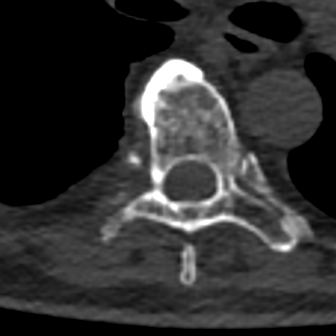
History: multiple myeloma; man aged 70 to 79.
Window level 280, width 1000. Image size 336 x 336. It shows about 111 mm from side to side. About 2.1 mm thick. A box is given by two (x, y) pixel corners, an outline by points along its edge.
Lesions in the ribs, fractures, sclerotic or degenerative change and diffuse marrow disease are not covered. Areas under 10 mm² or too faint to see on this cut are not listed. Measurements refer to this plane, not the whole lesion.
Axial CT of the spine, zoomed in, conventional image; non-contrast, dual-layer spectral CT.
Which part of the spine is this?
The slice lies in the thoracic spine.
The slice cuts parts of T5 and T6.
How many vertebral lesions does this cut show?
Two lytic lesions.
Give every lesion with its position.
- 7 x 5 mm lytic lesion, at (198, 90)-(214, 109).
- 5 x 4 mm lytic lesion, at (207, 125)-(218, 138).